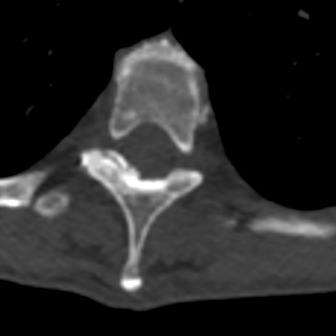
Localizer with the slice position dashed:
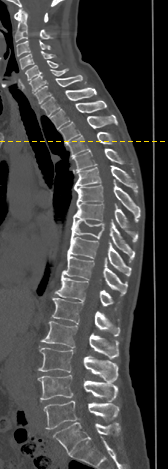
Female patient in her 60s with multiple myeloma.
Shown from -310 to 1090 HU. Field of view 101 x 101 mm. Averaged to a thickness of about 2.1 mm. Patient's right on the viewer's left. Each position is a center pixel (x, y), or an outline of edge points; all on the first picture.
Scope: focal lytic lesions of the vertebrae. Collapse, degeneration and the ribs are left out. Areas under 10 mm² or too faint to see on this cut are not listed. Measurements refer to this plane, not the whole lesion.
Top picture: transverse CT image centered on the spine, conventional image; low-dose technique without contrast.
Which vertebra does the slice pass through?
The slice cuts parts of T3, T4 and T5.
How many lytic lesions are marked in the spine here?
No lytic lesion was outlined on this cut.